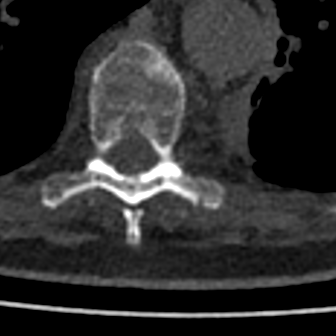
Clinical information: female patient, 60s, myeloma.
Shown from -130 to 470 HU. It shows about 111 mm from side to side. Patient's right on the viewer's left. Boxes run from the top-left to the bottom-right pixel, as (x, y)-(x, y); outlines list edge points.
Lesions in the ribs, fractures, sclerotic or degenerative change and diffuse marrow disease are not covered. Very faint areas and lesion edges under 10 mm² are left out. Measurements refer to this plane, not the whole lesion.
Axial CT of the spine, zoomed in, virtual monoenergetic reconstruction at 120 keV; low-dose technique without contrast.
The slice lies in the thoracic spine.
Vertebra: (42, 40)-(224, 208).
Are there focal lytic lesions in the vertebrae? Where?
4 x 4 mm osteolytic lesion, at (94, 125)-(105, 138).
11 x 7 mm osteolytic lesion, at (147, 81)-(177, 103).
10 x 6 mm osteolytic lesion, at (158, 116)-(175, 144).